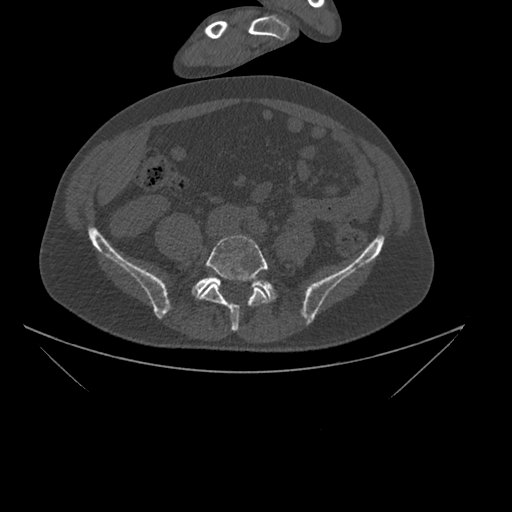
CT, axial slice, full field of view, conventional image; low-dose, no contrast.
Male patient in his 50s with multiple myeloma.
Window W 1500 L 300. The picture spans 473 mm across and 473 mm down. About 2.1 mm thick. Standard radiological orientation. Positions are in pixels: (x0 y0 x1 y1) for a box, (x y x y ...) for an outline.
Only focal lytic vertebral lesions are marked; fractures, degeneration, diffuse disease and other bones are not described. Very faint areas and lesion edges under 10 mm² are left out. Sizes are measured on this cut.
Lumbar spine.
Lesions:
| Label | Size on this cut | Position |
|---|---|---|
| focal osteolytic lesion | 0.4 x 0.4 cm | (231 268 234 272) |
| focal osteolytic lesion | 2.2 x 1.8 cm | (240 252 260 275) |